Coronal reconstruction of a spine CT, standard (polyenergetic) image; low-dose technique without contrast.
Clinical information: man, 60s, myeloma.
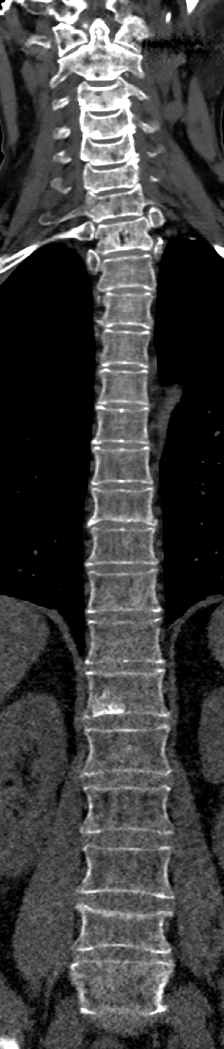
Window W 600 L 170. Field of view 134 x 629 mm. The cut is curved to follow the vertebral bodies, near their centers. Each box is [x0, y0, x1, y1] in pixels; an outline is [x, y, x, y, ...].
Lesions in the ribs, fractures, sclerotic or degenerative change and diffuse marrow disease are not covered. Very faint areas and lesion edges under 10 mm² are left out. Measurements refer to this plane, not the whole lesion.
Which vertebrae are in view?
Vertebrae in view: C1 to L5.
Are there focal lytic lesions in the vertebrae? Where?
0.5 x 0.4 cm focal lytic lesion, at [84, 57, 91, 63].
0.6 x 0.4 cm focal lytic lesion, at [117, 114, 126, 120].
0.5 x 0.3 cm focal lytic lesion, at [111, 154, 116, 159].
0.5 x 0.2 cm focal lytic lesion, at [120, 235, 123, 243].
0.7 x 0.4 cm focal lytic lesion, at [95, 577, 102, 587].
0.6 x 0.3 cm focal lytic lesion, at [96, 821, 104, 826].
0.7 x 0.5 cm focal lytic lesion, at [101, 791, 109, 802].
1.4 x 0.6 cm focal lytic lesion, in 2 parts (size of the first), [141, 797, 161, 807] and [148, 813, 158, 819].
0.6 x 0.5 cm focal lytic lesion, at [96, 854, 103, 862].
0.9 x 0.4 cm focal lytic lesion, at [153, 859, 161, 872].
1.4 x 0.6 cm focal lytic lesion, at [84, 985, 98, 1003].